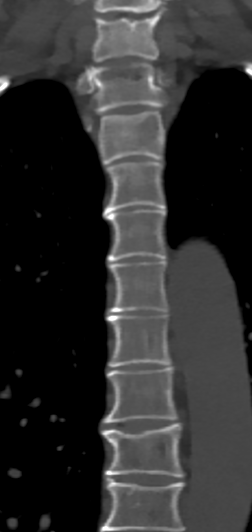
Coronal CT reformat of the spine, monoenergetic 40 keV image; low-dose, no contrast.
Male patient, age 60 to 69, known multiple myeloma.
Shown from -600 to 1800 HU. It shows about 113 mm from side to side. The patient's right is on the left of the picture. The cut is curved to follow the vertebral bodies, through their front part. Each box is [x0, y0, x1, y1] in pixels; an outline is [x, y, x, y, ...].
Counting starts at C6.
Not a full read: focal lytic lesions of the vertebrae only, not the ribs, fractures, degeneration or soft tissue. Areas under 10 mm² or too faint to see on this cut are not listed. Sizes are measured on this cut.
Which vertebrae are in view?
The image shows C6 to T9.
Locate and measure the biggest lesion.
17 mm lytic lesion, at [103, 68, 140, 79].
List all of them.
- 17 mm lytic lesion, at [103, 68, 140, 79].
- 7 mm lytic lesion, at [157, 443, 165, 457].